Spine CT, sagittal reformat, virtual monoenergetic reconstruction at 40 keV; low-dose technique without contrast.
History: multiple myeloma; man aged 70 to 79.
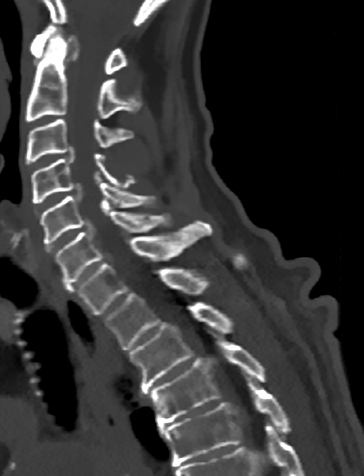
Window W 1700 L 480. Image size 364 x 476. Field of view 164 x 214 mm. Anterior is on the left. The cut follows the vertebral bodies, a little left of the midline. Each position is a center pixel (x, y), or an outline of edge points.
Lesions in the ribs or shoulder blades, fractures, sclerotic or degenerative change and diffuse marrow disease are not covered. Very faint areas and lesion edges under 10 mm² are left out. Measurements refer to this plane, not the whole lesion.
Levels shown: C1 to T5.
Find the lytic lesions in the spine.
| Finding | Size | Location |
|---|---|---|
| focal lytic lesion | 1.1 x 0.5 cm | center (48, 95) |
| focal lytic lesion | 0.6 x 0.4 cm | center (63, 180) |
| focal lytic lesion | 0.8 x 0.4 cm | center (69, 211) |
| focal lytic lesion | 0.6 x 0.4 cm | center (110, 279) |
| focal lytic lesion | 0.9 x 0.5 cm | center (183, 401) |